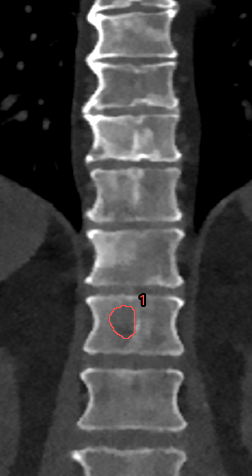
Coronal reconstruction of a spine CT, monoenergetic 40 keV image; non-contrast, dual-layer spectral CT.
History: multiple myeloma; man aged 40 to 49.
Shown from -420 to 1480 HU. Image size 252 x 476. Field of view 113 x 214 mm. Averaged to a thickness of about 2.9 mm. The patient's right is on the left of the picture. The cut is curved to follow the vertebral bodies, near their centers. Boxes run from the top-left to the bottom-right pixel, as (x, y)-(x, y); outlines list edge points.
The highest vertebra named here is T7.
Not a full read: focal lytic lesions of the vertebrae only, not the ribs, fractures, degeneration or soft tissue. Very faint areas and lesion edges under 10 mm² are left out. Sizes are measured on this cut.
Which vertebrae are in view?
The image shows T7 to L3.
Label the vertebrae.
T7: (90, 0)-(175, 13)
T8: (88, 11)-(176, 59)
T9: (84, 61)-(178, 111)
T10: (84, 115)-(180, 161)
T11: (86, 168)-(180, 222)
T12: (86, 228)-(184, 287)
L1: (84, 295)-(183, 354)
L2: (77, 368)-(185, 431)
L3: (73, 449)-(185, 475)
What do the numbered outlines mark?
1. Focal osteolytic lesion, 14 x 11 mm, at (110, 306)-(133, 337).